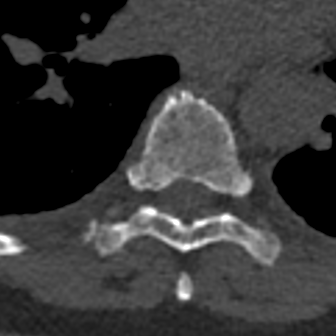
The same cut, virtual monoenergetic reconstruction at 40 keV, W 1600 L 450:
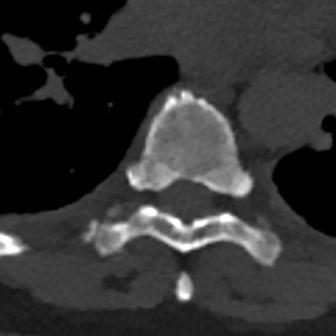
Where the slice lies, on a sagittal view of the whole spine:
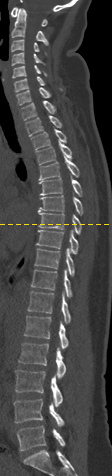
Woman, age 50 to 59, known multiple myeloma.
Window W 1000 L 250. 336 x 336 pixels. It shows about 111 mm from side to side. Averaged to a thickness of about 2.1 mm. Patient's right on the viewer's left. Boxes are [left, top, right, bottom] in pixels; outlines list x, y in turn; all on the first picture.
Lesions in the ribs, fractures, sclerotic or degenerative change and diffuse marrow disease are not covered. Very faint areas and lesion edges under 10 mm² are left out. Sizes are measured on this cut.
Top picture: axial CT slice, enlarged on the vertebra, conventional image; low-dose, no contrast.
Levels in the slice: T7 and T8.
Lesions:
No focal lytic lesion is marked on this image.